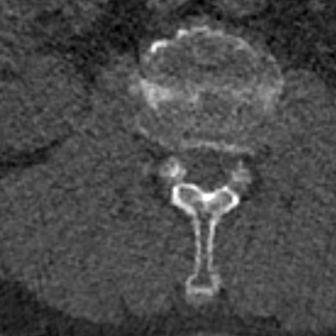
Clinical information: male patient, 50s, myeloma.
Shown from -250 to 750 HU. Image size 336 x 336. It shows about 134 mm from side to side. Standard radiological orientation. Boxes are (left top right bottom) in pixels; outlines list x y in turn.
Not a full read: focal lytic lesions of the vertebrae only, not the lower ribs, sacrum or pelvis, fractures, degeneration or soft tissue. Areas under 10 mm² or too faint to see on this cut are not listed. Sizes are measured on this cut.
Axial CT slice, enlarged on the vertebra, standard (polyenergetic) image; low-dose technique without contrast.
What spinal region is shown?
The slice lies in the lumbar spine.
The slice cuts parts of L2 and L3.
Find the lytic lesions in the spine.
8 x 6 mm focal osteolytic lesion, at (193 268 209 285).